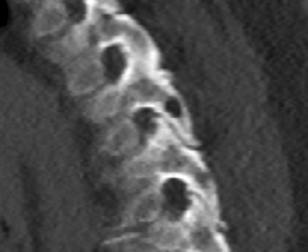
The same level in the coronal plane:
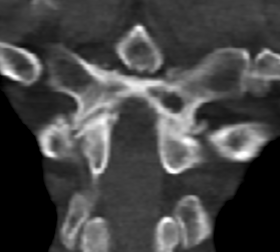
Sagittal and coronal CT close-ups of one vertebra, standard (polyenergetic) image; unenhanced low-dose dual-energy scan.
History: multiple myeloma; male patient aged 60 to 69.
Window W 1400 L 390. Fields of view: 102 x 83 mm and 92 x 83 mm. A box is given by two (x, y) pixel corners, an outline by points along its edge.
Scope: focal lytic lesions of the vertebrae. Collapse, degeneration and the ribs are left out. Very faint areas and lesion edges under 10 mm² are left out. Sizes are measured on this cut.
Region: thoracic spine.
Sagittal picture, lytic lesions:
Osteolytic lesion, 6 x 4 mm, at (166, 100)-(180, 115).
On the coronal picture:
Osteolytic lesion, 6 x 5 mm, at (163, 95)-(180, 110).
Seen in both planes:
Sagittal (166, 100)-(180, 115) matches coronal (163, 95)-(180, 110); AP 5 mm, transverse 6 mm, craniocaudal 5 mm.